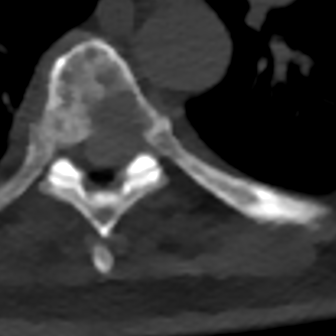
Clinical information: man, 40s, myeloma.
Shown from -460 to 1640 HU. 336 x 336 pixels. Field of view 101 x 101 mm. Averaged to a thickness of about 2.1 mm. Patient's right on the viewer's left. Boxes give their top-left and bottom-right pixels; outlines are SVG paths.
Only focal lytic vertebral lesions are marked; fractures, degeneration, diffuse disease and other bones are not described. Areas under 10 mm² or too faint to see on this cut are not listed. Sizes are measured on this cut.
Spine CT, axial close-up, monoenergetic 40 keV image; unenhanced low-dose dual-energy scan.
Region: thoracic spine.
The vertebra's cross-section is at x1=42 y1=42 x2=162 y2=236.
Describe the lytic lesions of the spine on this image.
Focal osteolytic lesion, 0.4 x 0.4 cm, seen as 2 separate areas, of which the first was measured, x1=62 y1=71 x2=74 y2=83 and x1=62 y1=91 x2=73 y2=106.
Focal osteolytic lesion, 1.7 x 1.0 cm, seen as 2 separate areas, of which the first was measured, x1=88 y1=91 x2=142 y2=125 and x1=96 y1=71 x2=116 y2=86.